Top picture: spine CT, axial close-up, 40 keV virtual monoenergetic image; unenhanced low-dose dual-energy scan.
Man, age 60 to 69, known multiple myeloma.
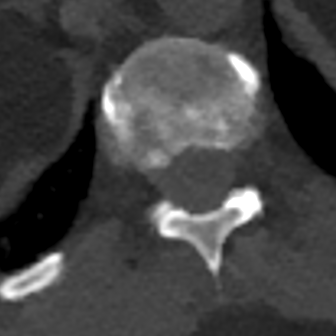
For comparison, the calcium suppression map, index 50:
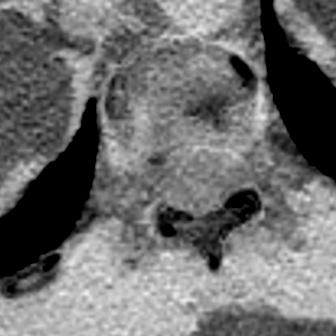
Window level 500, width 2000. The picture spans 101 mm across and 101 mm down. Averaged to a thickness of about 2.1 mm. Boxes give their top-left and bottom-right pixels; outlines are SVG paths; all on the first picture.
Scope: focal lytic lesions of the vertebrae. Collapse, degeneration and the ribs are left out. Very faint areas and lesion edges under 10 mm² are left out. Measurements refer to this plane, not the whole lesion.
The slice lies in the thoracic spine.
Vertebra: x1=102 y1=35 x2=260 y2=216.
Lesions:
No lytic lesion is recorded on this cut.